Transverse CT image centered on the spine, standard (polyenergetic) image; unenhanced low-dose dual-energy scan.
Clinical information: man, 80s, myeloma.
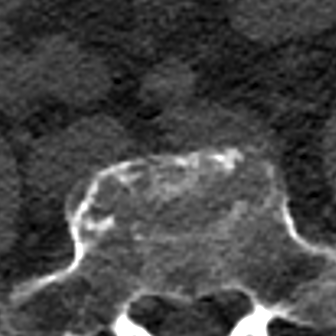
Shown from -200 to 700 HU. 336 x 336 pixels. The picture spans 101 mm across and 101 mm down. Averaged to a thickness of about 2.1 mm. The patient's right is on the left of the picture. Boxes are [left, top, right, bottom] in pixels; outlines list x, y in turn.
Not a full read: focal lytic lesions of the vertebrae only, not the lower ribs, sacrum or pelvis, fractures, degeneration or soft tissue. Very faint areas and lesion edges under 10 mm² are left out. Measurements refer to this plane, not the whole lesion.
Region: lumbar spine.
The vertebra's cross-section is at [75, 149, 272, 232].
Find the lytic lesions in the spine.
No focal lytic lesion is marked on this image.